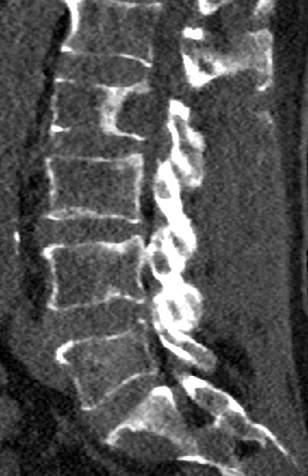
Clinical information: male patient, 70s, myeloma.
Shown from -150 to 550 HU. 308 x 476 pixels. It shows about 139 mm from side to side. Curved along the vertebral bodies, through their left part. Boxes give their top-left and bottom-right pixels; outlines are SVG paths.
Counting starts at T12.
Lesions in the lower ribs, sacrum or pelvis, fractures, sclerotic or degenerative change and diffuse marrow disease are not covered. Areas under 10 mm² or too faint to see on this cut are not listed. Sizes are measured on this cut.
Spine CT, sagittal reformat, standard (polyenergetic) image; low-dose technique without contrast.
Levels shown: T12 to L5.
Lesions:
Focal lytic lesion, 11 x 9 mm, at x1=131 y1=9 x2=154 y2=29; mean about 20 HU. 24 x 20 mm focal lytic lesion, in 2 parts (size of the first), outline M66 82L75 86H88L97 91L95 94L97 103L94 107L98 114L96 123H71L68 125L58 123L59 109L55 103L59 84Z and x1=116 y1=94 x2=144 y2=132; mean about 30 HU. 30 x 16 mm focal lytic lesion, outline M78 161H85L89 165L108 162L111 168L120 175L114 178L110 184L104 183L90 189L77 191V198L72 192H69L67 196L70 200H59L62 186L57 171Z; mean about 30 HU. 26 x 17 mm focal lytic lesion, in 2 parts (size of the first), outline M64 249L75 254L78 264L87 265V272L93 280V288L89 297L83 302L76 301L64 305L58 303L59 284L55 266L56 258Z and x1=107 y1=252 x2=137 y2=293; mean about 30 HU.
Total: four focal lytic lesions. The largest measures 30 x 16 mm.